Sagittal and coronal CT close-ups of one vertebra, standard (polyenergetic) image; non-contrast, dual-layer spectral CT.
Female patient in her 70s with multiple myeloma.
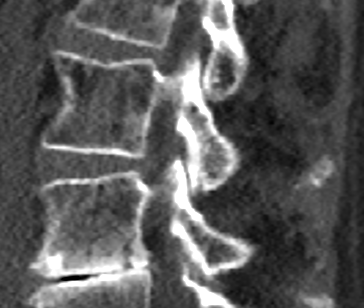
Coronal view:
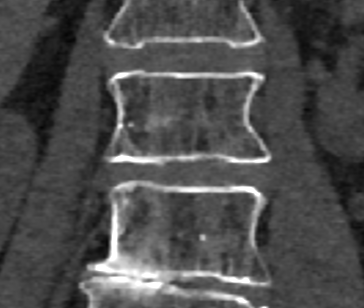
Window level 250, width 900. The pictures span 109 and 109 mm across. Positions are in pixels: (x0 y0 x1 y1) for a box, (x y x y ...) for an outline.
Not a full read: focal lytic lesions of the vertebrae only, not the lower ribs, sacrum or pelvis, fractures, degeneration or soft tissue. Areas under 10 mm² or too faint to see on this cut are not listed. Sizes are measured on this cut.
The pictures show the lumbar spine.
Centered on L2. Also in view: L1, L3 and L4.
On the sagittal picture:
Lytic lesion, 1.2 x 0.7 cm, at (71 63 94 101); about -40 HU inside. 1.7 x 0.9 cm lytic lesion, outline (135 86 144 88 147 101 142 103 127 92 122 108 125 114 119 118 122 132 115 135 112 132 112 124 117 121 115 97 120 91 127 92); about -10 HU inside. Lytic lesion, 0.8 x 0.6 cm, at (110 195 130 219).
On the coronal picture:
Lytic lesion, partly shown, at (216 0 237 19). 0.9 x 0.6 cm lytic lesion, in 2 parts (size of the first), (125 99 144 125) and (128 131 149 143). Lytic lesion, 0.7 x 0.4 cm, at (195 129 209 150). Lytic lesion, 0.6 x 0.4 cm, at (202 91 215 109). 0.6 x 0.3 cm lytic lesion, at (245 145 262 156). Lytic lesion, 0.8 x 0.5 cm, at (131 203 149 227). Lytic lesion, 2.0 x 1.0 cm, at (167 195 201 258); about 10 HU inside.
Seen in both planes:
Sagittal (110 195 130 219) matches coronal (131 203 149 227); AP 6 mm, transverse 6 mm, craniocaudal 7 mm.